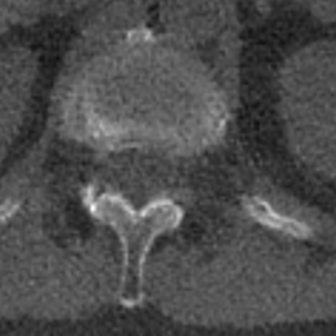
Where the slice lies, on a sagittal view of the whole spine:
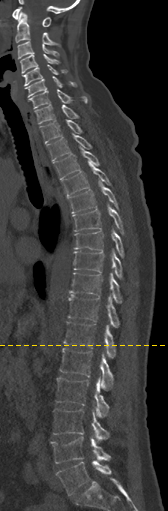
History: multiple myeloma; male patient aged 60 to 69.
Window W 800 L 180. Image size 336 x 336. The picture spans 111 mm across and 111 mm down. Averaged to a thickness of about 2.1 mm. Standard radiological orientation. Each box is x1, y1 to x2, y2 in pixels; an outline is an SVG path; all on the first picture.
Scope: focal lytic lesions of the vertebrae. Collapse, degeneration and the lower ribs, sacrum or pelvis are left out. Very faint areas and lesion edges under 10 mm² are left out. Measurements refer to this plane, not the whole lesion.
First image: axial CT of the spine, zoomed in, virtual monoenergetic reconstruction at 120 keV; unenhanced low-dose dual-energy scan.
Levels in the slice: T12 and L1.
The vertebra's cross-section is at x1=62 y1=91 x2=227 y2=307.
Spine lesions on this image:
- Lytic lesion, 9 x 4 mm, at x1=125 y1=269 x2=136 y2=295.